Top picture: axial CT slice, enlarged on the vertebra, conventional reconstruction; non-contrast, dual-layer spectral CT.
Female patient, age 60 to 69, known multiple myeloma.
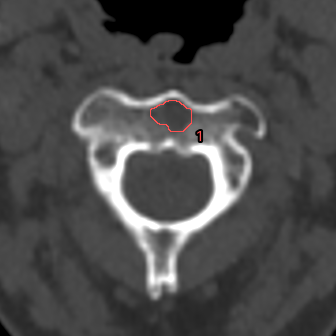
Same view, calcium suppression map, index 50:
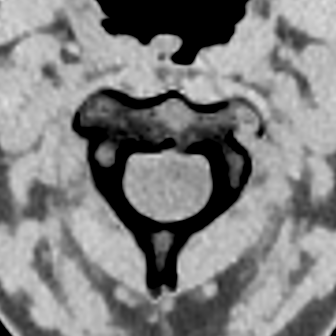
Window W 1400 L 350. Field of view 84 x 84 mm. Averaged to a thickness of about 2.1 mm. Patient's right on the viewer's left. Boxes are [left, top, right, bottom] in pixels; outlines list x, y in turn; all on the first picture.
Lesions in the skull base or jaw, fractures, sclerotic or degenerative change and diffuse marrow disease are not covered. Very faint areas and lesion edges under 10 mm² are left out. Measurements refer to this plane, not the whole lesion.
The slice passes through C2.
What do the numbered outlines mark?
1. 10 mm focal osteolytic lesion, at [151, 101, 190, 130].